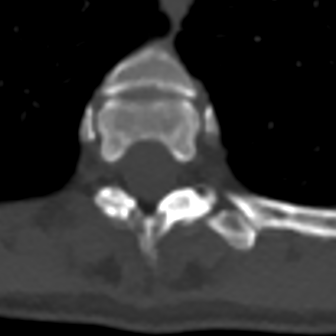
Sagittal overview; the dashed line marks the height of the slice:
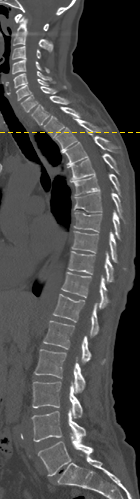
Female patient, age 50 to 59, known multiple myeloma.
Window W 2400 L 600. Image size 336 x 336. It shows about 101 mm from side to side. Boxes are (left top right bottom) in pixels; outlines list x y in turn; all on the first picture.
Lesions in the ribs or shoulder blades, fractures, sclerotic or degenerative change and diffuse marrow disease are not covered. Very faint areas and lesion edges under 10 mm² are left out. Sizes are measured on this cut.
Top picture: axial CT of the spine, zoomed in, monoenergetic 40 keV image; low-dose technique without contrast.
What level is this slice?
Levels in the slice: T2, T3 and T4.
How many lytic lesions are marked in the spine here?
No lytic lesion is recorded on this cut.